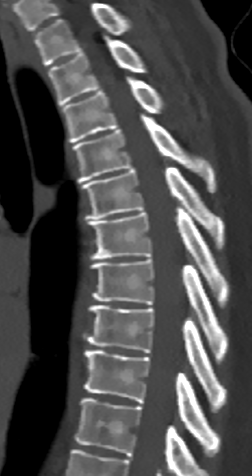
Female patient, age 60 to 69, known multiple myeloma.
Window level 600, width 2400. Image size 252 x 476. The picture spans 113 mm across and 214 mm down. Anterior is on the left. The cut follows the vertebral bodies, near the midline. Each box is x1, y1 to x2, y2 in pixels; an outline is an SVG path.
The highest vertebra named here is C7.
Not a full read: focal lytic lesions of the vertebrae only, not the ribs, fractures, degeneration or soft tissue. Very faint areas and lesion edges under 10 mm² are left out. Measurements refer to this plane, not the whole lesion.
Spine CT, sagittal reformat, 40 keV virtual monoenergetic image; non-contrast, dual-layer spectral CT.
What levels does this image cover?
The image shows C7 to T11.
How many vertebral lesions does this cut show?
No lytic lesion was outlined on this cut.